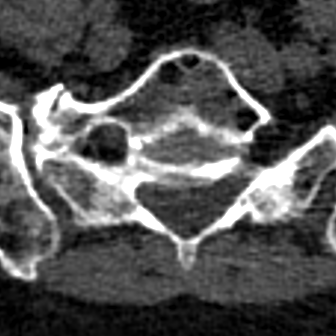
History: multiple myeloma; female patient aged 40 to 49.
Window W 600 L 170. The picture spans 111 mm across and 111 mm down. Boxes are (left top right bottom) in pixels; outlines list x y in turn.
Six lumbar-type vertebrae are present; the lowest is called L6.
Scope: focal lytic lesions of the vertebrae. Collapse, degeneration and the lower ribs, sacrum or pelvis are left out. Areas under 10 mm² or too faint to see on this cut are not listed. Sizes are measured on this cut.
Spine CT, axial close-up, conventional reconstruction; low-dose technique without contrast.
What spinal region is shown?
Region: lumbar spine.
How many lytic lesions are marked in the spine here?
Two lytic lesions.
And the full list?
Lytic lesion, 0.8 x 0.7 cm, seen as 2 separate areas, of which the first was measured, (158 60 180 83) and (184 54 198 68).
Lytic lesion, 0.8 x 0.6 cm, at (235 107 256 130).